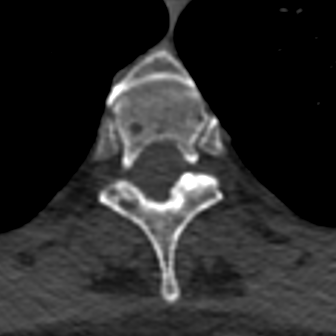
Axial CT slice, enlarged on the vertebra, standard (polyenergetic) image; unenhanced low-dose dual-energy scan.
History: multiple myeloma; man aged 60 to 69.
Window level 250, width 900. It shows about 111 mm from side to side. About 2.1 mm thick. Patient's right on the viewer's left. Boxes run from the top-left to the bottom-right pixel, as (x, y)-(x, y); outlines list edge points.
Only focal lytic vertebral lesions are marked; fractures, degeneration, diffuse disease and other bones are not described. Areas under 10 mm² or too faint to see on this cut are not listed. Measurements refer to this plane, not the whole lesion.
Region: thoracic spine.
The vertebra's cross-section is at (99, 93)-(221, 302).
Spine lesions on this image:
- Focal lytic lesion, 0.4 x 0.3 cm, at (130, 122)-(141, 133).